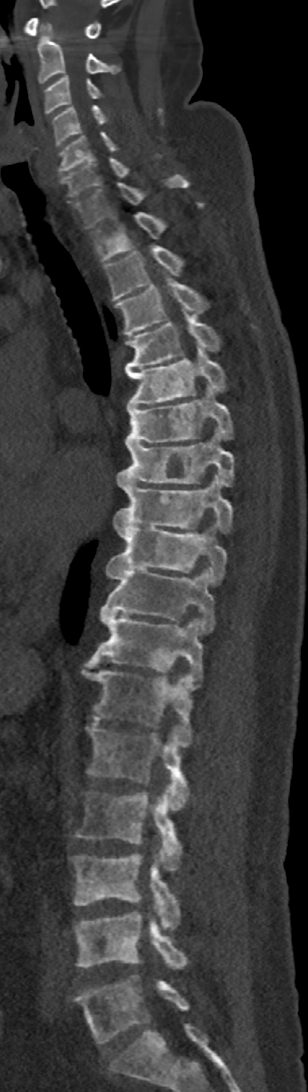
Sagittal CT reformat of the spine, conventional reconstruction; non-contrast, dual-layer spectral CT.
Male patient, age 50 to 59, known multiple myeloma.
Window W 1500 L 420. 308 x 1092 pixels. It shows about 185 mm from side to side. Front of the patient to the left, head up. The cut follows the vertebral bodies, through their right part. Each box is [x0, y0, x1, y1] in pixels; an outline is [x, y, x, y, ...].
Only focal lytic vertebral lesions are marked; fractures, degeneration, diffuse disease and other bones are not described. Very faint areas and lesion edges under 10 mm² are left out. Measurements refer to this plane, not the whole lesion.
Levels shown: C1 to L5.
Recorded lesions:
Osteolytic lesion, 11 x 8 mm, at [100, 220, 115, 235]. 9 x 5 mm osteolytic lesion, at [161, 424, 170, 437]. Osteolytic lesion, 15 x 11 mm, at [166, 454, 183, 477]. Osteolytic lesion, 6 x 3 mm, at [146, 536, 154, 541]. Osteolytic lesion, 10 x 6 mm, at [93, 813, 103, 827]. 8 x 4 mm osteolytic lesion, at [82, 864, 90, 876]. Osteolytic lesion, 12 x 6 mm, at [96, 937, 105, 956]. 23 x 11 mm osteolytic lesion, outline [92, 997, 95, 997, 97, 999, 98, 1004, 101, 1003, 101, 998, 103, 998, 104, 1002, 108, 1006, 108, 1012, 110, 1015, 110, 1019, 108, 1022, 112, 1027, 108, 1031, 104, 1031, 103, 1027, 98, 1022, 100, 1016, 98, 1014, 93, 1013, 88, 1007].
Total: eight osteolytic lesions. The largest measures 23 x 11 mm.